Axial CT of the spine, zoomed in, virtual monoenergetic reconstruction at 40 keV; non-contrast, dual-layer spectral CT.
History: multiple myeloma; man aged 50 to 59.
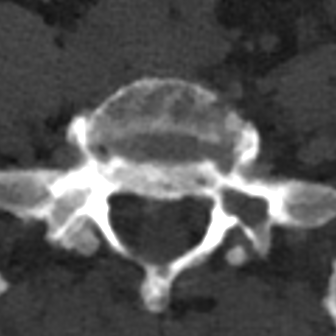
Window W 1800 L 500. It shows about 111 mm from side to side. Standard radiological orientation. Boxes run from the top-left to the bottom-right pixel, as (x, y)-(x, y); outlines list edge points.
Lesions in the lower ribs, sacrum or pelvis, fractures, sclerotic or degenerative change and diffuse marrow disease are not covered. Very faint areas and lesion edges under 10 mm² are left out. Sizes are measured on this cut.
Lumbar spine.
The slice passes through L5.
Vertebra: (63, 78)-(258, 264).
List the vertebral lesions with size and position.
| Label | Size on this cut | Position |
|---|---|---|
| lytic lesion | 7 by 4 mm | (172, 100)-(185, 120) |
| lytic lesion | 4 by 3 mm | (212, 98)-(224, 108) |